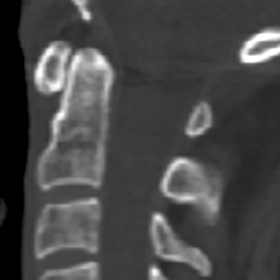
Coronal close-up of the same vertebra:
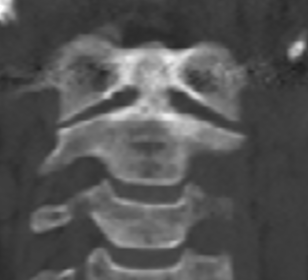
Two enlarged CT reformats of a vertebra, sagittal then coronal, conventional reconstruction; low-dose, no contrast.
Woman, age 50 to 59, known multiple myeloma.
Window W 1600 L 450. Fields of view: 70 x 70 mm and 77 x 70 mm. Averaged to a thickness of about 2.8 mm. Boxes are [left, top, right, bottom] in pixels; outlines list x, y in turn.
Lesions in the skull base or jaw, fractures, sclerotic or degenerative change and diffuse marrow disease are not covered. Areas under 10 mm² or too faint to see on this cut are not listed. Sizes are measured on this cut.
The pictures show the cervical spine.
Centered on C2. Neighbors in view: C1, C3 and C4.
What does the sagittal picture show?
- Osteolytic lesion, 8 x 3 mm, at [60, 142, 90, 154].
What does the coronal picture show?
Osteolytic lesion, 6 x 3 mm, at [137, 142, 161, 153].
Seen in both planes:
Sagittal [60, 142, 90, 154] matches coronal [137, 142, 161, 153]; AP 8 mm, transverse 6 mm, craniocaudal 3 mm.